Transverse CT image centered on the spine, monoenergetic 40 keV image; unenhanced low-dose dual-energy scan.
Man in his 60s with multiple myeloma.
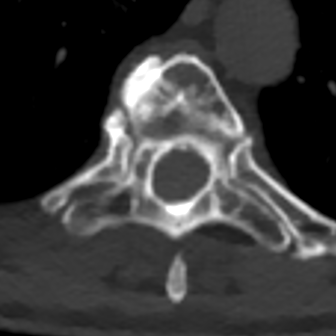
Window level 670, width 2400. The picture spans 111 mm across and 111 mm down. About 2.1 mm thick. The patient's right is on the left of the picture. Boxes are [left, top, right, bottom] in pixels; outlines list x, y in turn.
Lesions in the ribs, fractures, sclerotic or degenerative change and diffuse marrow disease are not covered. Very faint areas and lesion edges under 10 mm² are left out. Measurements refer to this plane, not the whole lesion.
Region: thoracic spine.
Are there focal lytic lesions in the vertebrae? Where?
Lytic lesion, 1.8 x 0.8 cm, seen as 2 separate areas, of which the first was measured, outline [181, 63, 197, 67, 208, 78, 205, 86, 213, 87, 215, 91, 211, 95, 200, 92, 193, 83, 179, 86, 175, 80, 164, 74, 169, 67] and [202, 102, 224, 115].